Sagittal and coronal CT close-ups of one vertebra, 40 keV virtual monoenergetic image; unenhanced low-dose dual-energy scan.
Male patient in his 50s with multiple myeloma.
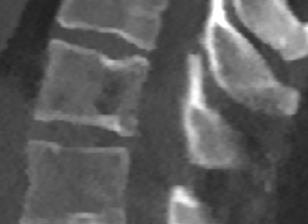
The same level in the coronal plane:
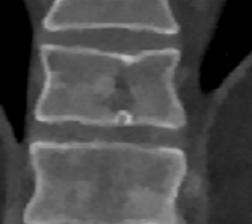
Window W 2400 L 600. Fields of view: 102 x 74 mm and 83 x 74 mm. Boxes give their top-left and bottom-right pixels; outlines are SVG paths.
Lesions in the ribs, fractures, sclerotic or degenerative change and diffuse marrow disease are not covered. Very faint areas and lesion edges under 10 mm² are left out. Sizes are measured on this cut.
Region: thoracic spine.
Centered on T11. Neighbors in view: T9, T10 and T12.
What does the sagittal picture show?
Osteolytic lesion, 11 by 7 mm, outline M111 82L119 85L116 90V107L112 112L105 114L97 108L96 100L105 96L103 89Z.
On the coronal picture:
13 by 7 mm osteolytic lesion, outline M118 74H122L126 80L132 95V104L125 109L114 111L112 103L118 97L115 87V78Z.
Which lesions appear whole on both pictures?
The lesion at x1=96 y1=82 x2=119 y2=114 (sagittal) is the one at x1=112 y1=74 x2=132 y2=111 (coronal): 8 mm front to back, 7 mm side to side, 12 mm tall.